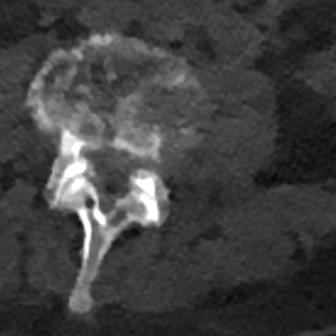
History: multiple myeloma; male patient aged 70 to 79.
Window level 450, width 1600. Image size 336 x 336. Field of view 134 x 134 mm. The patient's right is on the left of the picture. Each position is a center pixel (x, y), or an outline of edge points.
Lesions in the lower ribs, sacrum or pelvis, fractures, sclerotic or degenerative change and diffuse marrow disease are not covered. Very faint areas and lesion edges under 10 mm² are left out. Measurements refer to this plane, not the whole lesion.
Axial CT slice, enlarged on the vertebra, 40 keV virtual monoenergetic image; unenhanced low-dose dual-energy scan.
Region: lumbar spine.
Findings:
Osteolytic lesion, 12 mm, at center (55, 72). 17 mm osteolytic lesion, in 2 parts (size of the first), outline (78, 62) (84, 62) (83, 72) (87, 81) (85, 83) (78, 83) (73, 88) (73, 91) (76, 94) (80, 94) (80, 97) (68, 100) (64, 94) (69, 90) (69, 86) (79, 70) and center (97, 75).
Summary: two osteolytic lesions. Largest: 17 mm.